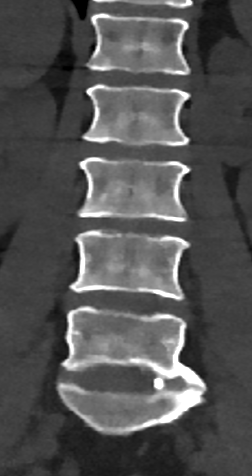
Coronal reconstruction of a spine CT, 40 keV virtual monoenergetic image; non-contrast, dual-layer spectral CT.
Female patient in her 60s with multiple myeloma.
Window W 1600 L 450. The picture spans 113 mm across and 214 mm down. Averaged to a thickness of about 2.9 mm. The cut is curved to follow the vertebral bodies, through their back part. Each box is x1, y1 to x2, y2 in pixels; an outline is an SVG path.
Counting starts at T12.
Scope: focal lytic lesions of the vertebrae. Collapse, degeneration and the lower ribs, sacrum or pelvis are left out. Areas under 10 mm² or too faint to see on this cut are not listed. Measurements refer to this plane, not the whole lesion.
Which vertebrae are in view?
Vertebrae in view: T12 to L5.
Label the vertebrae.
T12: x1=94 y1=0 x2=192 y2=6; L1: x1=87 y1=15 x2=190 y2=73; L2: x1=83 y1=85 x2=188 y2=144; L3: x1=78 y1=157 x2=188 y2=220; L4: x1=70 y1=231 x2=189 y2=299; L5: x1=63 y1=306 x2=201 y2=383
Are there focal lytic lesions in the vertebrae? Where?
- 8 x 5 mm lytic lesion, at x1=163 y1=27 x2=174 y2=42.